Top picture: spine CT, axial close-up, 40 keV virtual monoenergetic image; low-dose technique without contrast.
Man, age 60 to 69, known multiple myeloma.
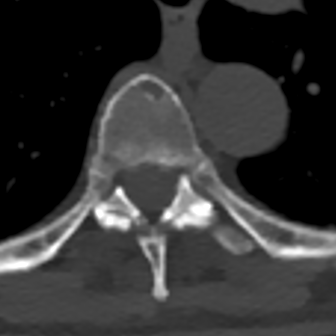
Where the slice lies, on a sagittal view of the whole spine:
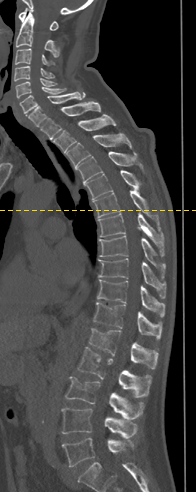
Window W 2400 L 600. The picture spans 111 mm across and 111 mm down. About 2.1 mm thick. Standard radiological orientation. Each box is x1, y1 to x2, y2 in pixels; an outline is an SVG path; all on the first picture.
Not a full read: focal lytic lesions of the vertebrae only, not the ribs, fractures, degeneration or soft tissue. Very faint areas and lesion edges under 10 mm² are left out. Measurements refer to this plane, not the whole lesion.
Levels in the slice: T6 and T7.
The vertebra's cross-section is at x1=95 y1=74 x2=212 y2=282.
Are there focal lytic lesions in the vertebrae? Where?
| Finding | Size | Location |
|---|---|---|
| lytic lesion | 8 x 4 mm | x1=140 y1=80 x2=162 y2=99 |